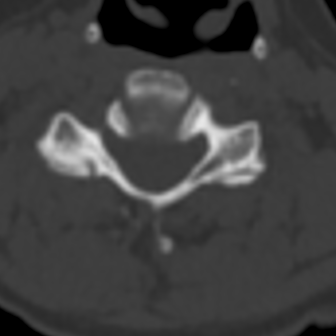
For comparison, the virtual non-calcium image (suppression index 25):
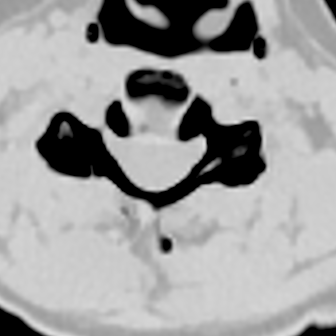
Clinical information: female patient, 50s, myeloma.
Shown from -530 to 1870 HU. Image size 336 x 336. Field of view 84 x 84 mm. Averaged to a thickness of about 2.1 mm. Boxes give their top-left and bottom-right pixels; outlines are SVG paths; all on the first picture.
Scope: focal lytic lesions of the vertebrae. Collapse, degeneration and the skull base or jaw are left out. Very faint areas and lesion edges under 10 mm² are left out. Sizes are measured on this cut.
First image: axial CT slice, enlarged on the vertebra, standard (polyenergetic) image; unenhanced low-dose dual-energy scan.
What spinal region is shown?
Cervical spine.
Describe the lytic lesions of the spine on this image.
No focal lytic lesion is marked on this image.